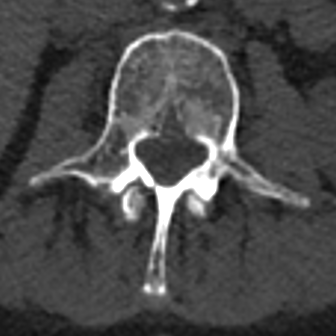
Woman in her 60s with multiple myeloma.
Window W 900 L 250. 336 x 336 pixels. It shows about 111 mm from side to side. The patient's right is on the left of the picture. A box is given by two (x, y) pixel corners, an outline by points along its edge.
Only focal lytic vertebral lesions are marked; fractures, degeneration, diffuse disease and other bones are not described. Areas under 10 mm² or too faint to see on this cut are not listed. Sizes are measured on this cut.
Axial CT of the spine, zoomed in, conventional image; non-contrast, dual-layer spectral CT.
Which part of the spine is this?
Lumbar spine.
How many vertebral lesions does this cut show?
Three osteolytic lesions.
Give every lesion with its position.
8 x 5 mm osteolytic lesion, at (109, 127)-(125, 152).
10 x 6 mm osteolytic lesion, at (118, 86)-(137, 114); mean about 60 HU.
15 x 8 mm osteolytic lesion, outline (204, 83) (211, 83) (216, 88) (226, 90) (229, 104) (223, 113) (214, 108) (208, 100) (189, 96) (186, 93) (187, 89) (199, 88); mean about 60 HU.